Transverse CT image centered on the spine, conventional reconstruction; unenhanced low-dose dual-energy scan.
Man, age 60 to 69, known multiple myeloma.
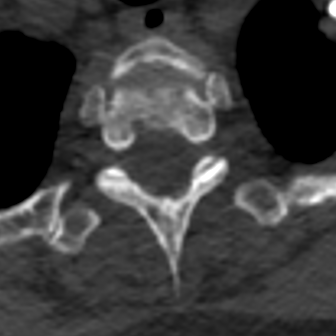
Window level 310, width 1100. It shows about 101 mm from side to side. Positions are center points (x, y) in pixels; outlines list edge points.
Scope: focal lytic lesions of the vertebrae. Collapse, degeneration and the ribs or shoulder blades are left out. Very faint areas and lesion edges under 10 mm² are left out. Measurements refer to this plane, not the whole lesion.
The slice lies in the thoracic spine.
Findings:
0.5 x 0.4 cm osteolytic lesion, at center (138, 126).
Summary: one osteolytic lesion.